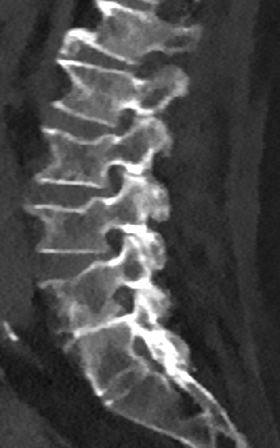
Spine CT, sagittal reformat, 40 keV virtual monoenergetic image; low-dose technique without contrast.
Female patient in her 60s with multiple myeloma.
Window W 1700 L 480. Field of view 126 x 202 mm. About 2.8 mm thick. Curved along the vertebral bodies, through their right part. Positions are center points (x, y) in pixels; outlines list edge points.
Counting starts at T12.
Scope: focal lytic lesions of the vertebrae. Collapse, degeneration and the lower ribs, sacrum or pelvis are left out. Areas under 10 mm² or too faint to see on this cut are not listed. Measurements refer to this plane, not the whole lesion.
Levels shown: T12 to L5.
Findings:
5 x 3 mm focal lytic lesion, at center (179, 43). 20 x 16 mm focal lytic lesion, outline (89, 273) (93, 273) (96, 276) (96, 285) (105, 293) (104, 303) (99, 312) (93, 312) (85, 303) (72, 300) (63, 290) (64, 288) (73, 290).
Summary: two focal lytic lesions. Largest: 20 x 16 mm.